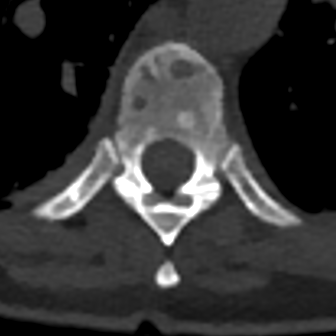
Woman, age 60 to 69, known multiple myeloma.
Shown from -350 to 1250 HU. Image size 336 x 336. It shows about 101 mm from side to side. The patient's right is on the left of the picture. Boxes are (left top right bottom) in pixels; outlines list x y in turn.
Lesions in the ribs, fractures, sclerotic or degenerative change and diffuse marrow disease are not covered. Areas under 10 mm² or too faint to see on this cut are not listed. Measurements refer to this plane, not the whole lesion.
Axial CT slice, enlarged on the vertebra, 40 keV virtual monoenergetic image; low-dose technique without contrast.
Region: thoracic spine.
Lesions:
Focal lytic lesion, 0.8 x 0.6 cm, at (171 60 195 78).
Total: one focal lytic lesion.